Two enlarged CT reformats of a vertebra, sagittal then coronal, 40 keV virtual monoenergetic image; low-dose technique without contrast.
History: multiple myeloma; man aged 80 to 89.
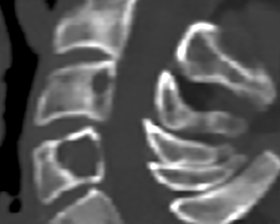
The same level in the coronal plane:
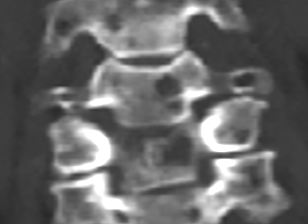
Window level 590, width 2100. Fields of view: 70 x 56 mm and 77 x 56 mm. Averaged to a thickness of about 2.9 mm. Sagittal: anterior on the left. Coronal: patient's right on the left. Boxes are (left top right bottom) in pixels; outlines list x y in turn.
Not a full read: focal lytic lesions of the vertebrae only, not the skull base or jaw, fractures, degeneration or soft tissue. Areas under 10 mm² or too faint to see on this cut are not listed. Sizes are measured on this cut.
The pictures show the cervical spine.
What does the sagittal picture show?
Focal lytic lesion, 8 x 4 mm, at (92 71 109 101).
Focal lytic lesion, 12 x 10 mm, at (57 136 99 178).
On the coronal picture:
Focal lytic lesion, 8 x 6 mm, at (153 75 178 105).
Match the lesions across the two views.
The lesion at (92 71 109 101) (sagittal) is the one at (153 75 178 105) (coronal): 4 mm front to back, 6 mm side to side, 8 mm tall.